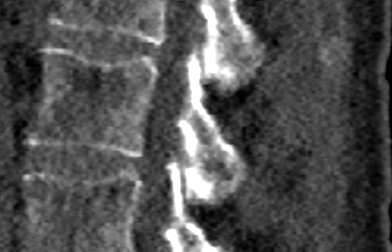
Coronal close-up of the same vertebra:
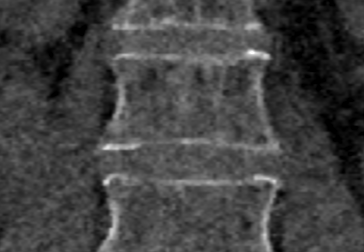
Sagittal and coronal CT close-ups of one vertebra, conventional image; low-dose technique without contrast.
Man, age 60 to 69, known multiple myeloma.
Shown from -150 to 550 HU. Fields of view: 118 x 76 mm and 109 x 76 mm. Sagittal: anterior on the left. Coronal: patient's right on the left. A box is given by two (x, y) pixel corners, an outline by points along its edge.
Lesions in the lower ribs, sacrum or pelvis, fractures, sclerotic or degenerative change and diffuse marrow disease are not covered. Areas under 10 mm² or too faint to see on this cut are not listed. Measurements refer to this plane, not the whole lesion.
Region: lumbar spine.
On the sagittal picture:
- Focal lytic lesion, 10 x 8 mm, at (70, 67)-(100, 92).
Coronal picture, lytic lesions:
Focal lytic lesion, 8 x 7 mm, at (138, 66)-(161, 91).
Focal lytic lesion, 10 x 8 mm, at (223, 64)-(249, 93).
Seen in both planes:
The lesion at (70, 67)-(100, 92) (sagittal) is the one at (138, 66)-(161, 91) (coronal): 9 mm front to back, 7 mm side to side, 8 mm tall.